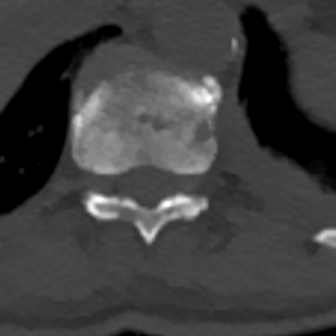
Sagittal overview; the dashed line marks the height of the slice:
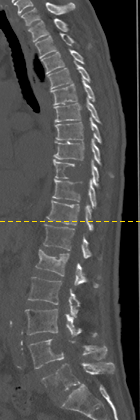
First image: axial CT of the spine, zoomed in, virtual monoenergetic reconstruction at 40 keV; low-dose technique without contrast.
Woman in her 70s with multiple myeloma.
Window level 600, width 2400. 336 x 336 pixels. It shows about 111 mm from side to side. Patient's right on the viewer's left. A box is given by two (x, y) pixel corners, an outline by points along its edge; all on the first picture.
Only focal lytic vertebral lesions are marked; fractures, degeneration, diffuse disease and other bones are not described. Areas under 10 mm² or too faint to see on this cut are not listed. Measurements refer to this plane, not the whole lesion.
The slice passes through T11.
Vertebra: (72, 76)-(219, 241).
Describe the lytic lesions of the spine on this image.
Focal lytic lesion, 7 by 5 mm, at (194, 122)-(210, 141).
Total: one focal lytic lesion.